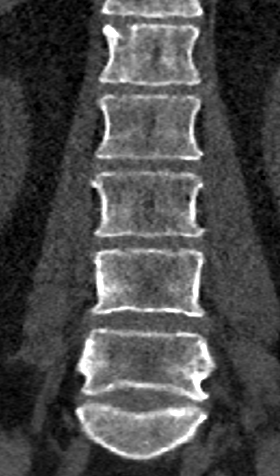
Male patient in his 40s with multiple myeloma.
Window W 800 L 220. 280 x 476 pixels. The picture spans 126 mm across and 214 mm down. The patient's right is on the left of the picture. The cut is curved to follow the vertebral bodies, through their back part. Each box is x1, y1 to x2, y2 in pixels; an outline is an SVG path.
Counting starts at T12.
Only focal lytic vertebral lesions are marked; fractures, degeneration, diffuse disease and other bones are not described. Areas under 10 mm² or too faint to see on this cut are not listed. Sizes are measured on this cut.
Coronal CT reformat of the spine, conventional image; non-contrast, dual-layer spectral CT.
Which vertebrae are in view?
Levels shown: T12 to L5.
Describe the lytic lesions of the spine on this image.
6 x 3 mm focal osteolytic lesion, at x1=153 y1=48 x2=160 y2=60.